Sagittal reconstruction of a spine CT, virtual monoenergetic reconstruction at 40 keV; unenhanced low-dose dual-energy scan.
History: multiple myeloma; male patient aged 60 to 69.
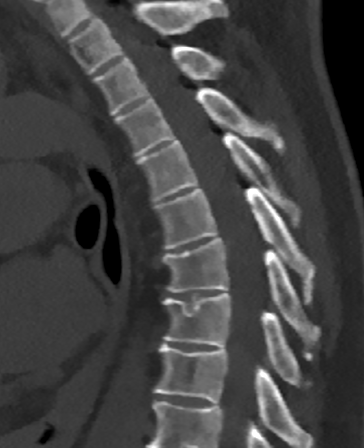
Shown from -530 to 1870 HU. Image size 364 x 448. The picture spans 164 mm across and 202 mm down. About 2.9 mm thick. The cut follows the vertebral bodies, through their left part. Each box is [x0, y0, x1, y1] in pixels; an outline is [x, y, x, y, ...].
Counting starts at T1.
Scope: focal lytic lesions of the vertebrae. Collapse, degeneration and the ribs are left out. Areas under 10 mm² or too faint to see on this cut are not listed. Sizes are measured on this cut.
Vertebrae in view: T1 to T10.
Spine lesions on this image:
1.0 x 0.4 cm focal lytic lesion, at [187, 361, 195, 382].
In all, one focal lytic lesion on this image.